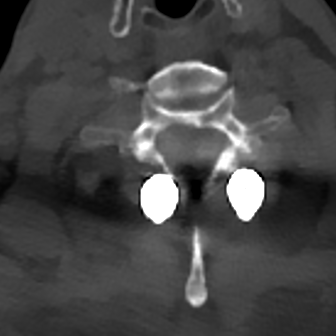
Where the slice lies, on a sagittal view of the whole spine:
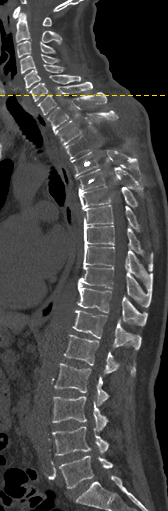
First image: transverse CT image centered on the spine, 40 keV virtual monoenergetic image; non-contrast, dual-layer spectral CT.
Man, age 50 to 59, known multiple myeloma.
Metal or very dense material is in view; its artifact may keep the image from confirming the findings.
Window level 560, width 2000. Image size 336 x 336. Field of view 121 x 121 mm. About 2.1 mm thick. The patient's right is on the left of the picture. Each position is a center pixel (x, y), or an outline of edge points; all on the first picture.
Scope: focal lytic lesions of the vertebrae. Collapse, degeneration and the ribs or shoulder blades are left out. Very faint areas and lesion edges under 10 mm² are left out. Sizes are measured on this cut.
Levels in the slice: C6, C7 and T1.
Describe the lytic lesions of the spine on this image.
No focal lytic lesion is marked on this image.